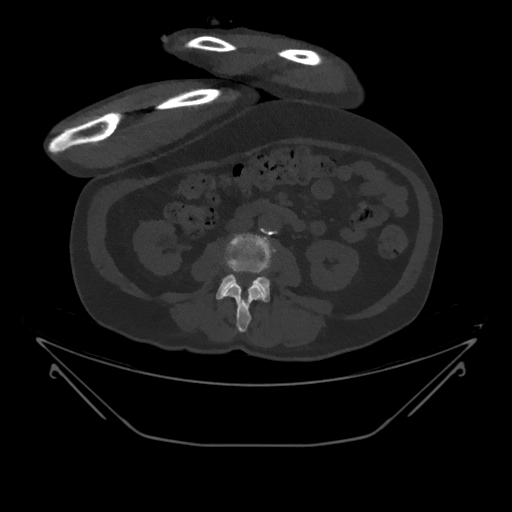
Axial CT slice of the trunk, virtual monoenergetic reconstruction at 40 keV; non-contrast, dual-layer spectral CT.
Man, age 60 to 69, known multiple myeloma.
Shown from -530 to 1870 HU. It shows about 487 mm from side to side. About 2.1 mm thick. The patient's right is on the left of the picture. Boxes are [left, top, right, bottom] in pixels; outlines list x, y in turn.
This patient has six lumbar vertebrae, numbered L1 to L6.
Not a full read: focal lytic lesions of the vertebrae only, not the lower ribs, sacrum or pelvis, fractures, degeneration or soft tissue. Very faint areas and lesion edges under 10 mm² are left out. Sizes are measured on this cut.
Region: lumbar spine.
The slice cuts parts of L3 and L4.
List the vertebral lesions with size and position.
No lytic lesion was outlined on this cut.